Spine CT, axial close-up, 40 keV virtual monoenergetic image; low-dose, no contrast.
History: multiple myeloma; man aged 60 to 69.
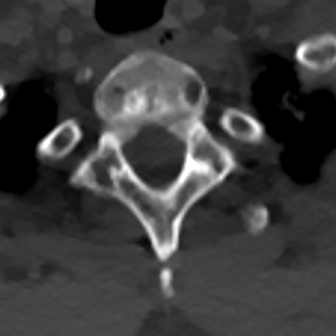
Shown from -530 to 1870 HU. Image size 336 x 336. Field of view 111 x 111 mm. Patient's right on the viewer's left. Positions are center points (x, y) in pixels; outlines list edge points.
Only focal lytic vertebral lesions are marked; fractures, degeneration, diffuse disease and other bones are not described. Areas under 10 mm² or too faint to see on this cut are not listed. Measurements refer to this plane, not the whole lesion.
The slice lies in the thoracic spine.
Spine lesions on this image:
- Osteolytic lesion, 7 x 5 mm, at center (194, 90).